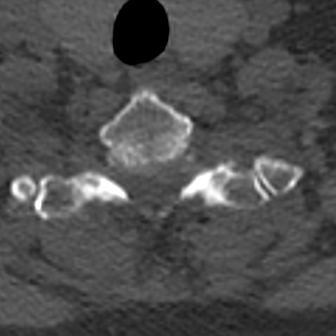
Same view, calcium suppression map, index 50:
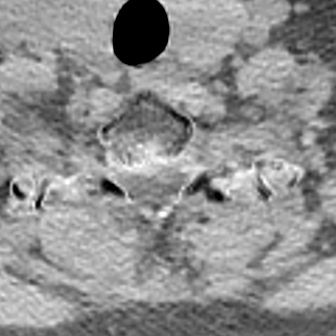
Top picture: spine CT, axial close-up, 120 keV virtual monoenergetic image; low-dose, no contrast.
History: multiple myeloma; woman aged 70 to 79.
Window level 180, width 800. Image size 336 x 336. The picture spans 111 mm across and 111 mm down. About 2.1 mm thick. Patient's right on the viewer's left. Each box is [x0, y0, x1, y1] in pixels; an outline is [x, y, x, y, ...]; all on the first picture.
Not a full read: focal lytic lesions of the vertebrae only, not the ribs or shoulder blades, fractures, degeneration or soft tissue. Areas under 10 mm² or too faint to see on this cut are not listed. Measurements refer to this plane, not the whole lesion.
Cervical and thoracic spine.
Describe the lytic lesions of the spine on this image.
No focal lytic lesion is marked on this image.